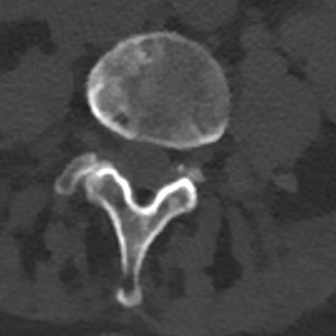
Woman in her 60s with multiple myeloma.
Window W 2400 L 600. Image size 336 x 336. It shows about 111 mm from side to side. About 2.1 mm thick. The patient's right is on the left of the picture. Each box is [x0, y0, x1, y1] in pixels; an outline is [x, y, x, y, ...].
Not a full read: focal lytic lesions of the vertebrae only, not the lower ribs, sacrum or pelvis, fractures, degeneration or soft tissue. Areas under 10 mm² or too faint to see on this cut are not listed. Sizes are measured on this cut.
Axial CT of the spine, zoomed in, monoenergetic 40 keV image; low-dose, no contrast.
Region: lumbar spine.
Vertebra: [86, 34, 228, 304].
Spine lesions on this image:
6 mm lytic lesion, at [121, 275, 133, 292].
In all, one lytic lesion on this image.